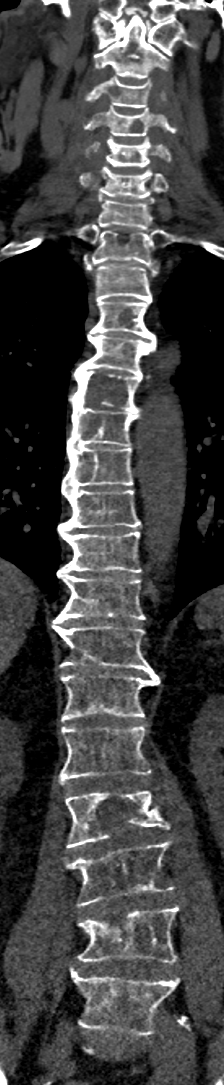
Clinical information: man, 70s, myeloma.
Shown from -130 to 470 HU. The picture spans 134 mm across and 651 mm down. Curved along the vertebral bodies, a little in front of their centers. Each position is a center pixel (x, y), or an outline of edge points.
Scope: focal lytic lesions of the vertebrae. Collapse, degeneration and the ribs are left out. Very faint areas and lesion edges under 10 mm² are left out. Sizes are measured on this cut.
Spine CT, coronal reformat, standard (polyenergetic) image; unenhanced low-dose dual-energy scan.
Levels shown: C1 to L5.
Spine lesions on this image:
| Label | Size on this cut | Position |
|---|---|---|
| osteolytic lesion | 12 x 10 mm | center (132, 49) |
| osteolytic lesion | 8 x 7 mm | center (115, 91) |
| osteolytic lesion | 11 x 8 mm | center (135, 125) |
| osteolytic lesion | 14 x 6 mm | center (128, 157) |
| osteolytic lesion | 8 x 6 mm | center (123, 239) |
| osteolytic lesion | 13 x 11 mm | center (127, 318) |
| osteolytic lesion | 16 x 11 mm | center (124, 353) |
| osteolytic lesion | 28 x 17 mm | outline (94, 375) (106, 375) (124, 380) (127, 392) (125, 402) (112, 403) (104, 400) (100, 403) (85, 403) (87, 388) |
| osteolytic lesion | 17 x 8 mm | center (92, 426) |
| osteolytic lesion | 18 x 8 mm | center (87, 466) |
| osteolytic lesion | 10 x 8 mm | center (81, 589) |
| osteolytic lesion | 15 x 8 mm | center (129, 596) |
| osteolytic lesion | 8 x 6 mm | center (75, 655) |
| osteolytic lesion | 5 x 4 mm | center (105, 657) |
| osteolytic lesion | 6 x 3 mm | center (122, 700) |
| osteolytic lesion | 36 x 21 mm | outline (109, 796) (116, 796) (122, 800) (136, 803) (138, 806) (136, 812) (145, 816) (145, 818) (137, 818) (130, 814) (125, 822) (112, 832) (99, 830) (96, 835) (91, 835) (88, 831) (91, 822) (95, 820) (96, 809) |
| osteolytic lesion | 25 x 15 mm | seen as 2 separate areas, of which the first was measured, center (141, 862) and center (110, 880) |
| osteolytic lesion | 9 x 8 mm | center (161, 881) |
| osteolytic lesion | 14 x 11 mm | seen as 2 separate areas, of which the first was measured, center (106, 945) and center (125, 934) |
| osteolytic lesion | 19 x 10 mm | seen as 2 separate areas, of which the first was measured, center (142, 939) and center (159, 928) |
| osteolytic lesion | 10 x 8 mm | center (123, 1005) |
| osteolytic lesion | 8 x 5 mm | center (155, 994) |